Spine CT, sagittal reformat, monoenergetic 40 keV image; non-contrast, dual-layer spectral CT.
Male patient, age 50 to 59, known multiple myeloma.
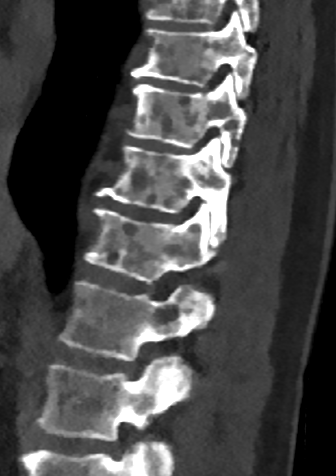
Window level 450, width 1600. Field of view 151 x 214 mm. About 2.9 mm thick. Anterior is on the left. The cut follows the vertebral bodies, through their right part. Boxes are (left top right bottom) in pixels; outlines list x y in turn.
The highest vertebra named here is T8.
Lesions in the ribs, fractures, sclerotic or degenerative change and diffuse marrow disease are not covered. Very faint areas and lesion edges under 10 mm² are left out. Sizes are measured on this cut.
Levels shown: T8 to L3.
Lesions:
[{"label": "focal lytic lesion", "size": "partly shown", "location": "in 2 parts, (172 0 202 19) and (155 0 169 9)"},
{"label": "focal lytic lesion", "size": "12 x 8 mm", "location": "in 2 parts (size of the first), (157 44 173 68) and (167 68 178 74)"},
{"label": "focal lytic lesion", "size": "7 x 2 mm", "location": "(188 75 203 80)"},
{"label": "focal lytic lesion", "size": "15 x 6 mm", "location": "(153 104 171 134)"},
{"label": "focal lytic lesion", "size": "6 x 5 mm", "location": "(179 96 190 107)"},
{"label": "focal lytic lesion", "size": "5 x 4 mm", "location": "(186 116 195 125)"},
{"label": "focal lytic lesion", "size": "12 x 8 mm", "location": "(131 164 147 189)"},
{"label": "focal lytic lesion", "size": "5 x 4 mm", "location": "(146 195 156 203)"},
{"label": "focal lytic lesion", "size": "9 x 5 mm", "location": "(174 180 190 195)"},
{"label": "focal lytic lesion", "size": "14 x 12 mm", "location": "in 2 parts (size of the first), outline (130 238 139 242 143 247 141 249 142 253 149 253 151 255 151 257 141 265 142 267 126 266 124 263 129 257 137 256 139 254 136 248 131 250 127 249 127 246 131 244) and (105 244 117 263)"},
{"label": "focal lytic lesion", "size": "7 x 5 mm", "location": "(122 223 136 235)"},
{"label": "focal lytic lesion", "size": "11 x 8 mm", "location": "(155 305 178 323)"},
{"label": "focal lytic lesion", "size": "22 x 8 mm", "location": "(57 390 105 406)"}]